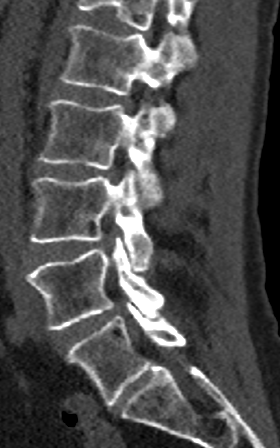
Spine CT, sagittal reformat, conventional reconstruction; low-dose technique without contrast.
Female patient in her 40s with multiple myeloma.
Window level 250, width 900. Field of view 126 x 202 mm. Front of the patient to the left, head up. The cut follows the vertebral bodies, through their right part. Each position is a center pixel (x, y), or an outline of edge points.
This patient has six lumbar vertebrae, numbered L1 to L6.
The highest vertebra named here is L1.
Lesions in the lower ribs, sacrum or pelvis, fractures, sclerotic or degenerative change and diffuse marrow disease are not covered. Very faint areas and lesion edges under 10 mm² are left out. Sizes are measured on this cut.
Levels shown: L1 to L6.
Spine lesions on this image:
Focal osteolytic lesion, 6 mm, at center (137, 19). Focal osteolytic lesion, 14 mm, at center (92, 61). 6 mm focal osteolytic lesion, at center (62, 225). 10 mm focal osteolytic lesion, at center (92, 199). Focal osteolytic lesion, 8 mm, at center (92, 229). Focal osteolytic lesion, 6 mm, at center (66, 285).
Total: six focal osteolytic lesions. The largest measures 14 mm.